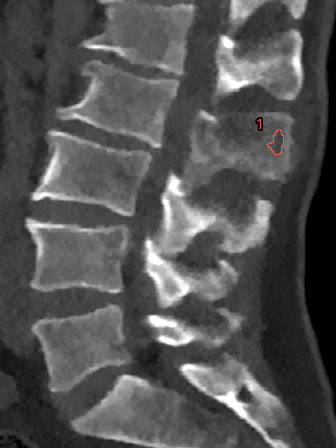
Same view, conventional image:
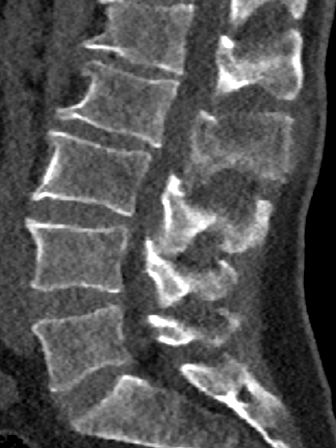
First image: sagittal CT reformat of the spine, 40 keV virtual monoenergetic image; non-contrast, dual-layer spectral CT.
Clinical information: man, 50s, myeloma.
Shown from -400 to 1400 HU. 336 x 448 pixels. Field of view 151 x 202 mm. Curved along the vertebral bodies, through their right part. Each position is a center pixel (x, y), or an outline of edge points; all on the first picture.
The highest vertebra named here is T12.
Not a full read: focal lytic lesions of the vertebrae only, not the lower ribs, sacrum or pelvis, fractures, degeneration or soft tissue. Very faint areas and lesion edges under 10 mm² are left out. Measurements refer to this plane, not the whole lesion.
The image shows T12 to L5.
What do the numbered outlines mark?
1. Lytic lesion, 11 mm, at center (275, 141).